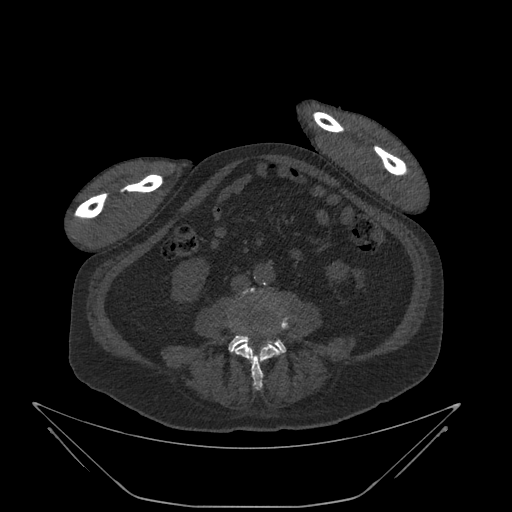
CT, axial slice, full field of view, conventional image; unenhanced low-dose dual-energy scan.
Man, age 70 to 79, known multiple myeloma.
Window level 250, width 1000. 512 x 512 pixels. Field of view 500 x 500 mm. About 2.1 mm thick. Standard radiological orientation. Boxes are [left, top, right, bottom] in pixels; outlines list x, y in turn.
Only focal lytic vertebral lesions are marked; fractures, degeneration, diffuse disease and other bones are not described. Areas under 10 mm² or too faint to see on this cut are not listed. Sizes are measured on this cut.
Region: lumbar spine.
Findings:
No lytic lesion was outlined on this cut.